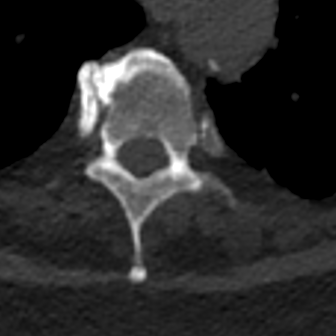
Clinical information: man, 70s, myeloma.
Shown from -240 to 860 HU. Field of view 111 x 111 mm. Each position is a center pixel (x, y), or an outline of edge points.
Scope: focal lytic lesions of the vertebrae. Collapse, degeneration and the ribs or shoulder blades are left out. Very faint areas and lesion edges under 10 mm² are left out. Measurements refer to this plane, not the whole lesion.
Transverse CT image centered on the spine, monoenergetic 80 keV image; low-dose technique without contrast.
Region: thoracic spine.
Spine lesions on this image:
No focal lytic lesion is marked on this image.